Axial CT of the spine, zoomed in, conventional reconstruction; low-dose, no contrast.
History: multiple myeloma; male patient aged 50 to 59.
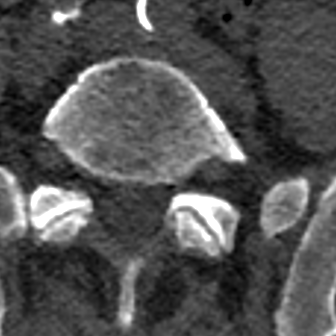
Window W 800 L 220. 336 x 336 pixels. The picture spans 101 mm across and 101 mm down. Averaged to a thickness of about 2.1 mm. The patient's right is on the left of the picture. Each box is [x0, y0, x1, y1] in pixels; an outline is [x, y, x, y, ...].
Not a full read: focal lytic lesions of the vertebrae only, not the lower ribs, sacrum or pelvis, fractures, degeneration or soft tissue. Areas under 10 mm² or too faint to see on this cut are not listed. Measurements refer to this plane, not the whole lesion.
Region: lumbar spine.
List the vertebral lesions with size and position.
Lytic lesion, 0.7 x 0.5 cm, at [87, 147, 107, 164]. Lytic lesion, 1.1 x 0.6 cm, outline [132, 62, 144, 71, 136, 75, 132, 83, 126, 81, 119, 72, 108, 74, 108, 71].
In all, two lytic lesions on this image. The largest measures 1.1 x 0.6 cm.